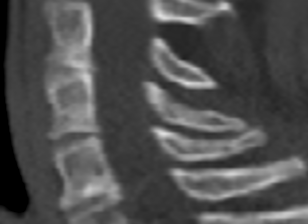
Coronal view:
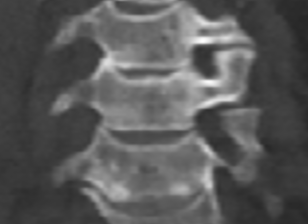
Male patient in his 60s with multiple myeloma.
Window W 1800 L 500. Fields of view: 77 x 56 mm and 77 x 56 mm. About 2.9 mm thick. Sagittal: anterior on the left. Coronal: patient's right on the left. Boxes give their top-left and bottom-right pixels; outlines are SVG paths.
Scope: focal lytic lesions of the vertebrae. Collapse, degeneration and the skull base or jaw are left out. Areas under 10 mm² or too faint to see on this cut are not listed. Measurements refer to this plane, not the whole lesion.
Two enlarged CT reformats of a vertebra, sagittal then coronal, standard (polyenergetic) image; non-contrast, dual-layer spectral CT.
Region: cervical spine.
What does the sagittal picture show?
Partly shown focal osteolytic lesion, at x1=95 y1=212 x2=110 y2=223.
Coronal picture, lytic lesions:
No focal lytic lesion is marked on this image.